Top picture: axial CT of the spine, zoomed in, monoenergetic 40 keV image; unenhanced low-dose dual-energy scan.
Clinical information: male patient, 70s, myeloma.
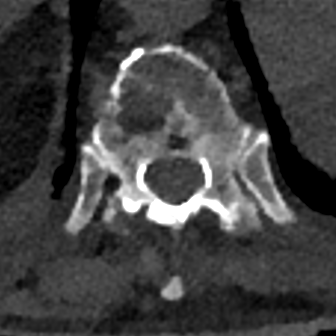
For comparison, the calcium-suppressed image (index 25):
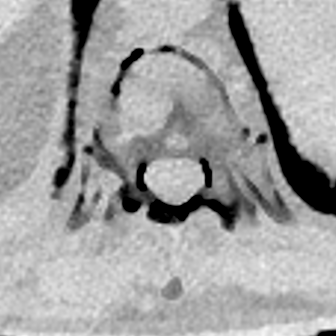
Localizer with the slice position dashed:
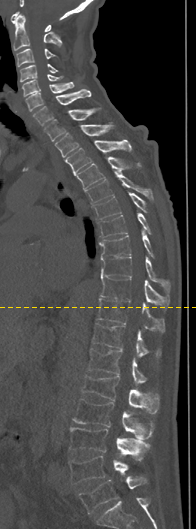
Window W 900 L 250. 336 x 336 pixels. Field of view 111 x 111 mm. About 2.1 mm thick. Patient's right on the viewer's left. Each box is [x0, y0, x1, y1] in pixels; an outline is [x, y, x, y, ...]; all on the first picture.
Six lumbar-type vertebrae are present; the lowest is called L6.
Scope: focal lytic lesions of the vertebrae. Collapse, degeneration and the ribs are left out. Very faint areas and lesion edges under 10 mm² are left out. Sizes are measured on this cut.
The slice cuts parts of T10 and T11.
The vertebra's cross-section is at [93, 46, 258, 231].
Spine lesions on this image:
Lytic lesion, 34 x 18 mm, outline [144, 55, 165, 55, 178, 63, 177, 68, 171, 66, 157, 76, 152, 74, 139, 81, 144, 95, 154, 98, 162, 94, 172, 101, 172, 108, 163, 115, 166, 123, 159, 130, 132, 133, 126, 142, 115, 142, 114, 139, 121, 140, 125, 136, 122, 126, 117, 124, 117, 115, 122, 109, 120, 97, 124, 92, 120, 82, 134, 76, 132, 64]. 7 x 5 mm lytic lesion, at [167, 134, 187, 148].
Summary: two lytic lesions. Largest: 34 x 18 mm.